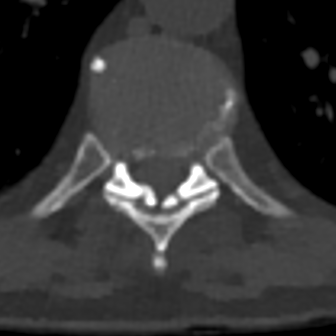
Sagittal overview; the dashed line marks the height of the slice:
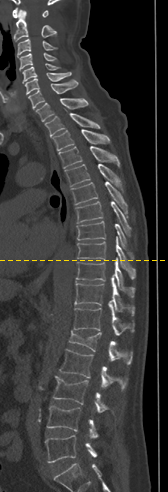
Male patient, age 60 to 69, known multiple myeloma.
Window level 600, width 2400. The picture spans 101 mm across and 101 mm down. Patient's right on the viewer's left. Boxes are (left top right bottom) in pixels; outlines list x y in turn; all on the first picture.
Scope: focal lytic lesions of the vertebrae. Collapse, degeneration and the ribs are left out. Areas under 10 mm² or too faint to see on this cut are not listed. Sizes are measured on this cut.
First image: transverse CT image centered on the spine, virtual monoenergetic reconstruction at 40 keV; unenhanced low-dose dual-energy scan.
Levels in the slice: T9 and T10.
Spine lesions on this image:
No focal lytic lesion is marked on this image.